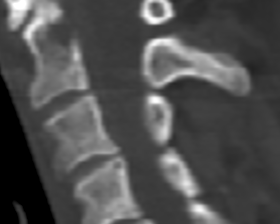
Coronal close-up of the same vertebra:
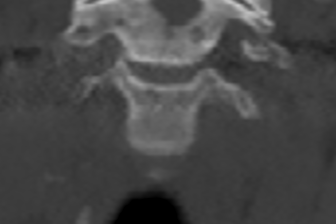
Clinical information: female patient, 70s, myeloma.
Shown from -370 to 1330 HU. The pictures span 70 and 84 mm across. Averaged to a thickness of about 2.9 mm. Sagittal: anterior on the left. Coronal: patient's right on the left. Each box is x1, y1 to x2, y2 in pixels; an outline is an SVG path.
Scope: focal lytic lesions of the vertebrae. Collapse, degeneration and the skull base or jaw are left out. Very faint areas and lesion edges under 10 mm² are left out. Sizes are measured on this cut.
Sagittal and coronal CT close-ups of one vertebra, conventional image; low-dose technique without contrast.
Region: cervical spine.
Centered on C3. Neighbors in view: C1, C2, C4 and C5.
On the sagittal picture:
Lytic lesion, 7 x 6 mm, at x1=47 y1=21 x2=73 y2=45.
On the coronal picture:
Partly visible lytic lesion, at x1=151 y1=0 x2=200 y2=25.